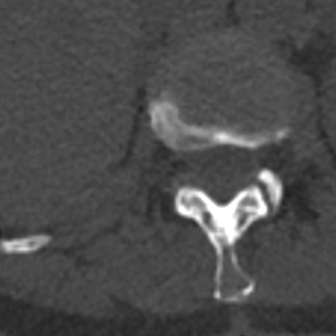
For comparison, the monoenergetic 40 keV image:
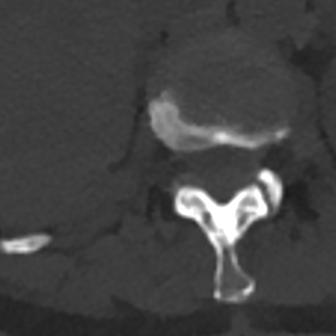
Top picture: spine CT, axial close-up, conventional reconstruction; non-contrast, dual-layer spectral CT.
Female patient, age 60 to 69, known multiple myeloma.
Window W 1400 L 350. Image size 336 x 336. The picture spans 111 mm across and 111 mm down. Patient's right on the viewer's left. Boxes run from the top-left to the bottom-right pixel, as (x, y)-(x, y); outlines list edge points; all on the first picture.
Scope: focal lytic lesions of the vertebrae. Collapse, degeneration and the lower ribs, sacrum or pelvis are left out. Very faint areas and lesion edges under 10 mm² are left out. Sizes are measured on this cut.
The slice lies in the lumbar spine.
Findings:
No focal lytic lesion is marked on this image.